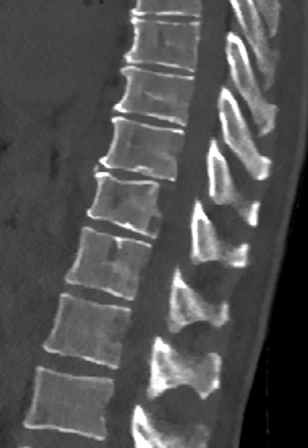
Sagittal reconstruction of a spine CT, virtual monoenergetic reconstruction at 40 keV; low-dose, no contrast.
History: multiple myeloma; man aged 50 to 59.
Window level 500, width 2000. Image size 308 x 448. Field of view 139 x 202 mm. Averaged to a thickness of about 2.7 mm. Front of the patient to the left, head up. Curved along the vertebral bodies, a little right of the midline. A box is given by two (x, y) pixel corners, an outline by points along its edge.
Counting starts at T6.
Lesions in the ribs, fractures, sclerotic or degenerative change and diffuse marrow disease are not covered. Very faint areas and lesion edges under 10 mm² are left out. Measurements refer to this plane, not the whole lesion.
The image shows T6 to L2.
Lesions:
8 mm focal osteolytic lesion, at (157, 30)-(164, 47). Focal osteolytic lesion, 6 mm, at (131, 132)-(137, 145). 9 mm focal osteolytic lesion, at (109, 193)-(127, 207). Focal osteolytic lesion, 6 mm, at (149, 217)-(156, 228). 8 mm focal osteolytic lesion, at (108, 243)-(117, 259).
In all, five focal osteolytic lesions on this image.